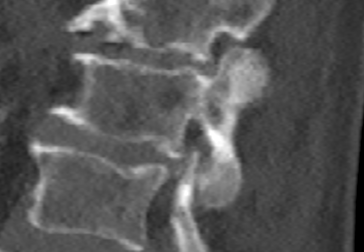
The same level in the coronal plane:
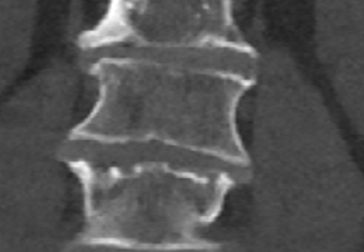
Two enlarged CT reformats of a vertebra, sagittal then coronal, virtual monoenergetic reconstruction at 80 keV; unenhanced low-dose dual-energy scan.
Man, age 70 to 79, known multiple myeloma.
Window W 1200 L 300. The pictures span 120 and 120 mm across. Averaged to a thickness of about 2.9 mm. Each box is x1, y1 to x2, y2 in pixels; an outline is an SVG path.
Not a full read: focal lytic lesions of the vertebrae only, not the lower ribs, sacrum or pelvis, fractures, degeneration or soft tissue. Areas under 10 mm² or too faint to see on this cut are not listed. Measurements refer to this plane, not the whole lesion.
Lumbar spine.
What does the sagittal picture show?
Focal lytic lesion, 8 x 5 mm, at x1=158 y1=10 x2=176 y2=33.
Focal lytic lesion, 11 x 7 mm, at x1=117 y1=98 x2=140 y2=129.
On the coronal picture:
Focal lytic lesion, 12 x 8 mm, at x1=117 y1=95 x2=143 y2=128.
Focal lytic lesion, 6 x 3 mm, seen as 2 separate areas, of which the first was measured, x1=108 y1=185 x2=123 y2=198 and x1=93 y1=191 x2=101 y2=206.
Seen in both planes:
Sagittal x1=117 y1=98 x2=140 y2=129 matches coronal x1=117 y1=95 x2=143 y2=128; AP 8 mm, transverse 9 mm, craniocaudal 11 mm.